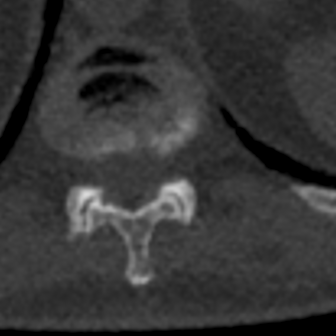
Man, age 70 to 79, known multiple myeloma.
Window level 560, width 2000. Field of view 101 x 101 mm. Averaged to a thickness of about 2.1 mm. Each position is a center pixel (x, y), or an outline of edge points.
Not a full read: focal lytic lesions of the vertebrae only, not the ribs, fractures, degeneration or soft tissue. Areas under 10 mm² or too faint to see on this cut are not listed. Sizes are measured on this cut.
Axial CT slice, enlarged on the vertebra, standard (polyenergetic) image; non-contrast, dual-layer spectral CT.
The slice lies in the thoracic spine.
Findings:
No lytic lesion was outlined on this cut.